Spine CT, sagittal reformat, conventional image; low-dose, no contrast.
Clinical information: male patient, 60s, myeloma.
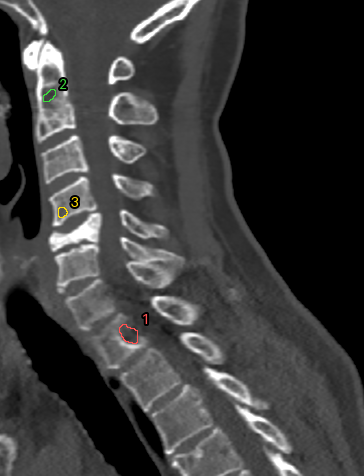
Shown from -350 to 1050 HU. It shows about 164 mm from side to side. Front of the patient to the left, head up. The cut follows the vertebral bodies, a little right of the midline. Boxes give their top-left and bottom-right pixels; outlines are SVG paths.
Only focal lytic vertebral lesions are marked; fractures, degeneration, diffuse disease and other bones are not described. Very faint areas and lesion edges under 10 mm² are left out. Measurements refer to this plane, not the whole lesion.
Levels shown: C1 to T5.
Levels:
C1: x1=22 y1=40 x2=134 y2=83; C2: x1=35 y1=42 x2=158 y2=140; C3: x1=41 y1=135 x2=145 y2=183; C4: x1=50 y1=174 x2=154 y2=225; C5: x1=48 y1=209 x2=167 y2=251; C6: x1=55 y1=236 x2=178 y2=292; C7: x1=66 y1=261 x2=172 y2=328; T1: x1=93 y1=296 x2=197 y2=367; T2: x1=120 y1=333 x2=223 y2=410; T3: x1=150 y1=369 x2=266 y2=452; T4: x1=172 y1=407 x2=290 y2=475; T5: x1=239 y1=452 x2=301 y2=475
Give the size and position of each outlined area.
1. 10 mm osteolytic lesion, at x1=120 y1=325 x2=136 y2=342; attenuation near 10 HU.
2. Osteolytic lesion, 6 mm, at x1=44 y1=90 x2=54 y2=100.
3. 4 mm osteolytic lesion, at x1=59 y1=208 x2=66 y2=216.